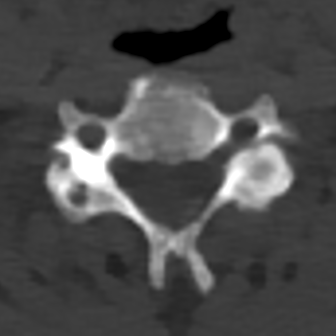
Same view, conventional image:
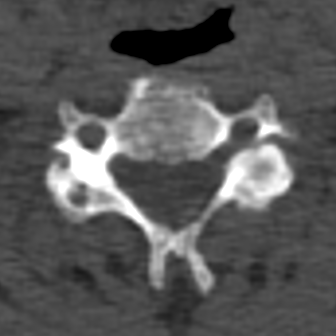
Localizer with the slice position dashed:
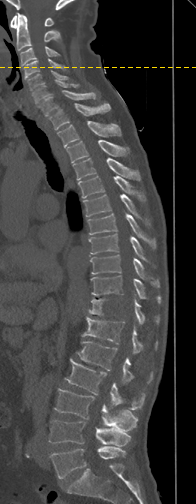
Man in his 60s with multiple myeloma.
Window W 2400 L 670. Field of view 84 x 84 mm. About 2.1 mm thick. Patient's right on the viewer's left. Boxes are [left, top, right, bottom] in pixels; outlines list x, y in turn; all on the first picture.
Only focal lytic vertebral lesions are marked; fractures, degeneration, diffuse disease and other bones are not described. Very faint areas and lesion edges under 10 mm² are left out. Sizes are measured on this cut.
Top picture: spine CT, axial close-up, 40 keV virtual monoenergetic image; low-dose, no contrast.
The slice passes through C4.
Vertebra: [47, 83, 294, 287].
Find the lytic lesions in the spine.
No lytic lesion was outlined on this cut.